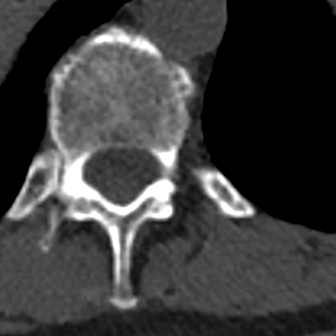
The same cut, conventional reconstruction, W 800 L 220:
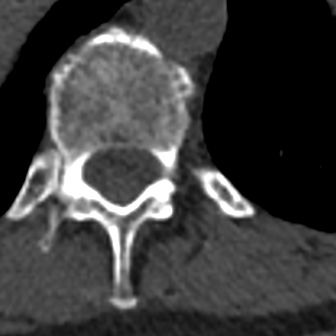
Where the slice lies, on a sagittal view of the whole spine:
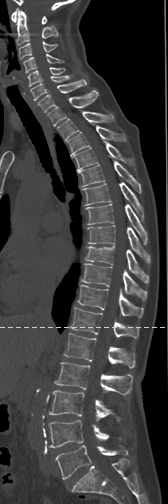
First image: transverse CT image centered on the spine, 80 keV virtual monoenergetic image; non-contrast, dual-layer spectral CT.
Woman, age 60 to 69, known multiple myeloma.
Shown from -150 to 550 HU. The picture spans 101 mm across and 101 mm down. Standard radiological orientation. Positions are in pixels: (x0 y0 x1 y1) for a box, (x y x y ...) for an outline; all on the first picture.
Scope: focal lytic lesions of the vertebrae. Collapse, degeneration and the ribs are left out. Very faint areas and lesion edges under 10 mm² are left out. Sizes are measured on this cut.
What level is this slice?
The slice passes through T12.
The vertebra's cross-section is at (39 29 194 308).
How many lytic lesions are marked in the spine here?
Two focal lytic lesions.
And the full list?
5 x 3 mm focal lytic lesion, at (61 94 70 111).
6 x 4 mm focal lytic lesion, at (94 104 109 122).